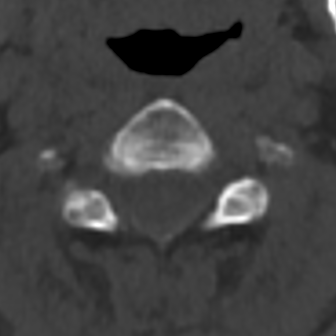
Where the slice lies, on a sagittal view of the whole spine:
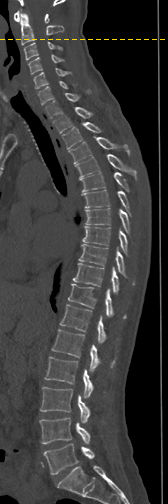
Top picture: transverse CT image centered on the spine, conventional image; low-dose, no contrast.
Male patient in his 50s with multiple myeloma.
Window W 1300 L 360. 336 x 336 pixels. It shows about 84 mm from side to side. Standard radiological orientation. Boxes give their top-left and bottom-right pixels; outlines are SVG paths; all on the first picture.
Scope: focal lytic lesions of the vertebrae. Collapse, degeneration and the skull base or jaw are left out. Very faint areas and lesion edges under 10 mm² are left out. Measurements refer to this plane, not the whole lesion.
Levels in the slice: C2 and C3.
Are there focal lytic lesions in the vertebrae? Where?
No focal lytic lesion is marked on this image.